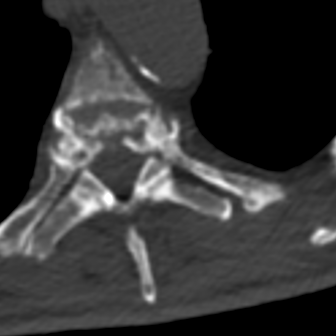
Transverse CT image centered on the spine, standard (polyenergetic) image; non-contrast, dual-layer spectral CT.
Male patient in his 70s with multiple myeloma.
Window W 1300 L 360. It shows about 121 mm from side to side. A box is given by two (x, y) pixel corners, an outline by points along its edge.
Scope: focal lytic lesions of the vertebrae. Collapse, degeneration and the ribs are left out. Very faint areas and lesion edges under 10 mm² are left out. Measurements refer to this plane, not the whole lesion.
The slice lies in the thoracic spine.
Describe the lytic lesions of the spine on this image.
| Label | Size on this cut | Position |
|---|---|---|
| focal lytic lesion | 13 mm | outline (105, 57) (114, 63) (116, 80) (111, 80) (110, 74) (103, 67) (100, 69) (89, 67) (84, 69) (88, 63) (88, 58) (94, 64) (99, 65) |